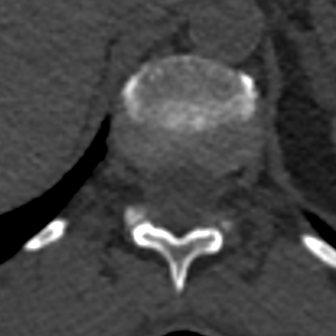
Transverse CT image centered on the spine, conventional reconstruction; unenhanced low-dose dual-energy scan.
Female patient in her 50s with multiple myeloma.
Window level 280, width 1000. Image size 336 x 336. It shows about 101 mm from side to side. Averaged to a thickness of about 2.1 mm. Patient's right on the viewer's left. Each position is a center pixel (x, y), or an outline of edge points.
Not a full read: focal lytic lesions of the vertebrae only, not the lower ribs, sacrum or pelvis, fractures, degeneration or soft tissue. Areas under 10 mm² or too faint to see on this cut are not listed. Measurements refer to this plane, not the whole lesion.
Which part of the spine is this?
Region: thoracic and lumbar spine.
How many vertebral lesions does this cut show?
No lytic lesion is recorded on this cut.